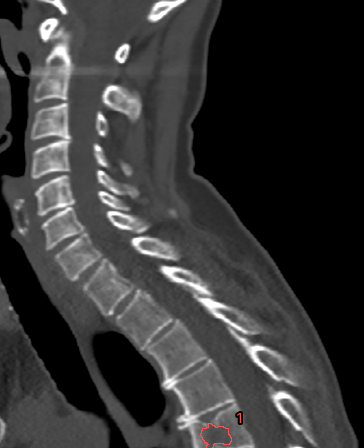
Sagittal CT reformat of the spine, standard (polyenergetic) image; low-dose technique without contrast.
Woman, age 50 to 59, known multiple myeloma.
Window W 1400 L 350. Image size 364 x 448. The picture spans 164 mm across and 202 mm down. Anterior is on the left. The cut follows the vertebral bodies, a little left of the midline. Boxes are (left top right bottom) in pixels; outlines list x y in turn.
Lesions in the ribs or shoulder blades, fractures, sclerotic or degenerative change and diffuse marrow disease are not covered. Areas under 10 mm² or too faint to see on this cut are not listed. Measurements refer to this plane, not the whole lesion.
The image shows C1 to T5.
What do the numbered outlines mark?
1. Partly shown osteolytic lesion, at (201 424 230 447); about 80 HU inside.